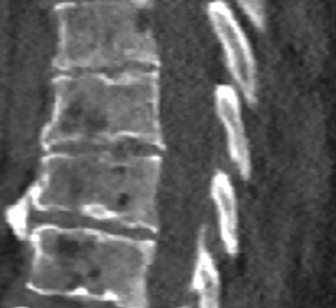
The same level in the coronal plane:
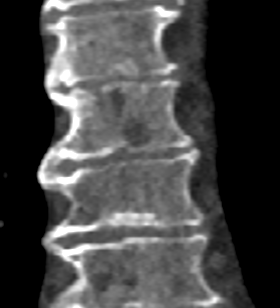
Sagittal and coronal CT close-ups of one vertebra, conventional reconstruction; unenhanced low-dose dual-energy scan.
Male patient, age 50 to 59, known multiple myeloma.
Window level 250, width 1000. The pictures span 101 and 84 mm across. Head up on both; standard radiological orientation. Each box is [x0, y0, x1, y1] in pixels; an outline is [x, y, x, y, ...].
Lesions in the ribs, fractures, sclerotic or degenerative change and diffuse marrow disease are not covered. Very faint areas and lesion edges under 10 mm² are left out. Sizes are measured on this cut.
Region: thoracic spine.
Centered on T7. Also in view: T5, T6, T8 and T9.
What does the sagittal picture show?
Osteolytic lesion, 0.5 x 0.3 cm, at [137, 14, 148, 29]. 1.3 x 0.7 cm osteolytic lesion, in 2 parts (size of the first), outline [77, 100, 80, 100, 86, 112, 95, 111, 106, 122, 106, 125, 96, 131, 91, 138, 88, 137, 88, 131, 83, 124, 84, 118, 73, 120, 67, 112] and [62, 121, 76, 132]; mean about 30 HU. Osteolytic lesion, 0.6 x 0.4 cm, at [68, 179, 83, 197]. 0.8 x 0.6 cm osteolytic lesion, at [55, 235, 80, 258]. 0.7 x 0.5 cm osteolytic lesion, at [64, 271, 82, 290].
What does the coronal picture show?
0.4 x 0.3 cm osteolytic lesion, at [135, 24, 145, 36]. 0.9 x 0.8 cm osteolytic lesion, in 2 parts (size of the first), [122, 118, 150, 146] and [109, 88, 124, 110]; mean about 30 HU. 0.7 x 0.6 cm osteolytic lesion, at [89, 273, 111, 293].